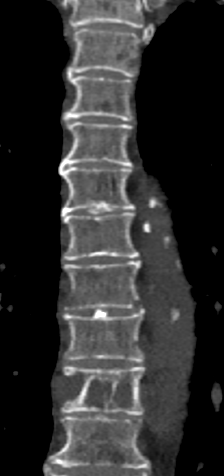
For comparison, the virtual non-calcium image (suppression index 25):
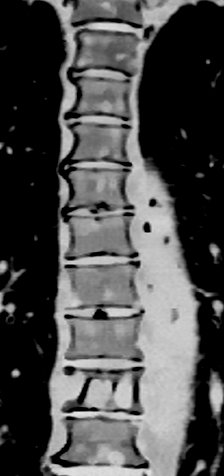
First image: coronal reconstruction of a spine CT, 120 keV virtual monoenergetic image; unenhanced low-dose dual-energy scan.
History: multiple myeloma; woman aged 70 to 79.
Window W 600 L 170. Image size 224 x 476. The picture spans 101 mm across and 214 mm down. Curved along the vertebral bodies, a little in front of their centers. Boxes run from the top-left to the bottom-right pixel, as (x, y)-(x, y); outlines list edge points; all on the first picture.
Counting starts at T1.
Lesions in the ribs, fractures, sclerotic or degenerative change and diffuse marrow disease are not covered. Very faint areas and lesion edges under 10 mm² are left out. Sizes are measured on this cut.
Vertebrae in view: T1 to T10.
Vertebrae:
T1: (69, 0)-(144, 27); T2: (69, 28)-(139, 75); T3: (64, 76)-(133, 120); T4: (62, 122)-(131, 165); T5: (60, 167)-(133, 212); T6: (62, 213)-(137, 259); T7: (65, 261)-(139, 309); T8: (64, 313)-(144, 361); T9: (58, 366)-(144, 413); T10: (49, 417)-(148, 467)
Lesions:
6 mm focal osteolytic lesion, at (97, 2)-(109, 8). Focal osteolytic lesion, 6 mm, in 2 parts (size of the first), (100, 101)-(111, 111) and (114, 99)-(122, 109). 13 mm focal osteolytic lesion, at (96, 136)-(120, 156). 8 mm focal osteolytic lesion, in 2 parts (size of the first), (97, 176)-(107, 191) and (110, 177)-(116, 190). 6 mm focal osteolytic lesion, at (69, 293)-(80, 306). 22 mm focal osteolytic lesion, in 2 parts (size of the first), (85, 377)-(131, 406) and (69, 373)-(85, 399). Focal osteolytic lesion, 5 mm, at (76, 443)-(85, 452). 13 mm focal osteolytic lesion, at (97, 444)-(124, 465).
Summary: eight focal osteolytic lesions. The largest measures 22 mm.